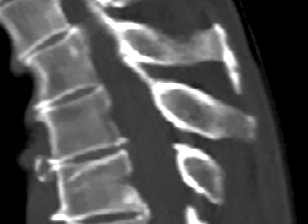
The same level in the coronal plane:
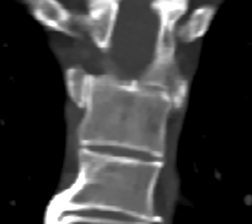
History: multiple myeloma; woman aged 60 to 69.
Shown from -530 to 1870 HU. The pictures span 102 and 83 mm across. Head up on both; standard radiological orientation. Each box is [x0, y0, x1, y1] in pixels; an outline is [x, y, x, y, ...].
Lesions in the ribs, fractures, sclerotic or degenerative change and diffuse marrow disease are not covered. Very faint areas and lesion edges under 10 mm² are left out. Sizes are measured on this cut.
Two enlarged CT reformats of a vertebra, sagittal then coronal, virtual monoenergetic reconstruction at 40 keV; low-dose, no contrast.
Region: thoracic spine.
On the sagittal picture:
No focal lytic lesion is marked on this image.
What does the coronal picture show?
No focal lytic lesion is marked on this image.